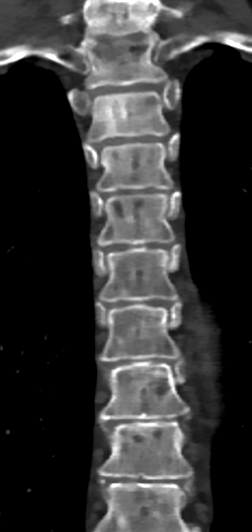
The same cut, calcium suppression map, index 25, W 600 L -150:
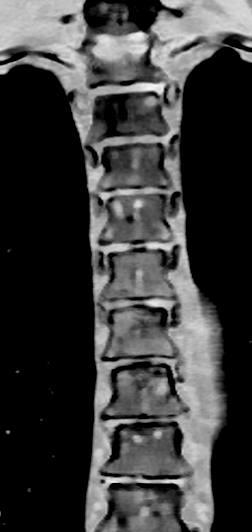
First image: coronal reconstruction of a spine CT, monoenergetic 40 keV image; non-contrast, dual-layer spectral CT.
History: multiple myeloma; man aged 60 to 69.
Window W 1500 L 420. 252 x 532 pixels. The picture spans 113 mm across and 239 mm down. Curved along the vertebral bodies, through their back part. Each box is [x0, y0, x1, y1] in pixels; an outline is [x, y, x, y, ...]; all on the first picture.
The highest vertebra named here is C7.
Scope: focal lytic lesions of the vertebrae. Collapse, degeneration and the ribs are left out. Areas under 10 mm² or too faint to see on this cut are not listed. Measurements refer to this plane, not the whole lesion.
Vertebrae in view: C7 to T9.
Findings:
Focal osteolytic lesion, 12 by 7 mm, at [93, 44, 119, 59]. Focal osteolytic lesion, 7 by 4 mm, at [131, 46, 146, 55]. 6 by 4 mm focal osteolytic lesion, at [144, 96, 156, 104]. Focal osteolytic lesion, 9 by 4 mm, at [131, 149, 139, 168]. 5 by 3 mm focal osteolytic lesion, at [160, 174, 167, 184]. 5 by 3 mm focal osteolytic lesion, at [105, 228, 112, 238]. Focal osteolytic lesion, 7 by 4 mm, at [113, 201, 122, 216]. 4 by 3 mm focal osteolytic lesion, at [164, 341, 170, 350]. Focal osteolytic lesion, 8 by 7 mm, at [153, 380, 167, 394]. Focal osteolytic lesion, 4 by 3 mm, at [134, 435, 141, 442]. 5 by 3 mm focal osteolytic lesion, at [155, 429, 161, 438].
Summary: eleven focal osteolytic lesions. The largest measures 12 by 7 mm.